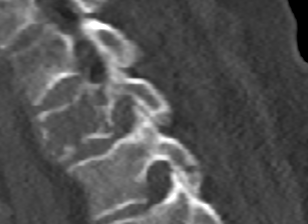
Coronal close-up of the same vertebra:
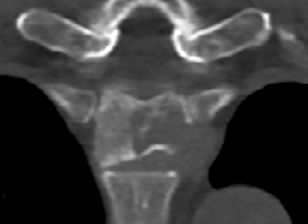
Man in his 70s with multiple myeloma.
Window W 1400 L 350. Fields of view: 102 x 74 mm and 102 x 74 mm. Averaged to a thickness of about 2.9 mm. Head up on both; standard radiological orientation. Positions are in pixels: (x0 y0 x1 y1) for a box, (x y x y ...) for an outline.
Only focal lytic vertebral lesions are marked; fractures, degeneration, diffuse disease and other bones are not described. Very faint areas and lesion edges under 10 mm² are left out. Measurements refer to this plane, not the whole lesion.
Sagittal and coronal CT close-ups of one vertebra, conventional reconstruction; low-dose technique without contrast.
The pictures show the cervical and thoracic spine.
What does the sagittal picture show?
Focal lytic lesion, 20 mm, at (47 96 107 142).
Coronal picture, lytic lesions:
20 mm focal lytic lesion, outline (173 107 177 107 182 113 182 120 185 124 182 140 177 144 152 143 144 150 137 152 133 148 133 139 143 138 150 128 151 118 163 117).
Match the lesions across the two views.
The lesion at (47 96 107 142) (sagittal) is the one at (133 107 185 152) (coronal): 20 mm front to back, 17 mm side to side, 15 mm tall.